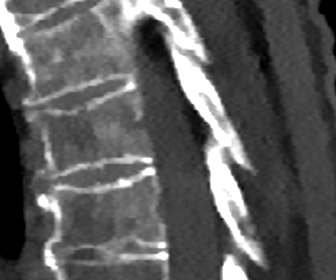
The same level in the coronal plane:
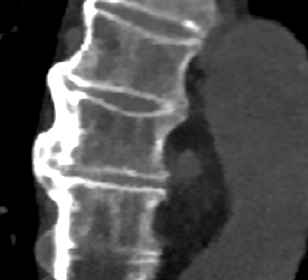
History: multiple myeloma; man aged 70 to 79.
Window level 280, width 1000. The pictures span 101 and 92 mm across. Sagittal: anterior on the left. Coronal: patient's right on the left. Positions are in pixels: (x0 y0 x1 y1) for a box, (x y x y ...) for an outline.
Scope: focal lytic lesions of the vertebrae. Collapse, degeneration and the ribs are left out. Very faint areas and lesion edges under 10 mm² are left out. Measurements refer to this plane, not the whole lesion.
Sagittal and coronal CT close-ups of one vertebra, 40 keV virtual monoenergetic image; unenhanced low-dose dual-energy scan.
Thoracic spine.
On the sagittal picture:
Lytic lesion, 13 x 8 mm, outline (64 120 72 125 77 123 81 127 89 125 92 130 92 136 81 149 66 140 59 147 52 146 51 131 53 128 63 127). 11 x 9 mm lytic lesion, outline (85 195 97 204 90 213 93 224 88 231 74 225 72 209 62 208 73 201 84 202 87 199).
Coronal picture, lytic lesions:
13 x 5 mm lytic lesion, outline (97 19 103 22 103 26 118 42 118 55 108 55 107 50 101 48 104 40 94 36 94 22). 8 x 7 mm lytic lesion, seen as 2 separate areas, of which the first was measured, outline (131 117 135 119 138 137 134 142 124 144 122 140 116 139 117 129 123 125 124 120 128 121) and outline (101 109 108 110 114 118 112 135 104 135 96 128). 11 x 6 mm lytic lesion, outline (98 203 109 207 109 217 106 220 109 227 107 237 99 232 94 234 91 230 95 223 100 222 100 215 96 212). Partly visible lytic lesion, outline (91 261 122 265 122 279 68 279 73 264).
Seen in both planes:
Sagittal (62 195 97 231) matches coronal (91 203 109 237).